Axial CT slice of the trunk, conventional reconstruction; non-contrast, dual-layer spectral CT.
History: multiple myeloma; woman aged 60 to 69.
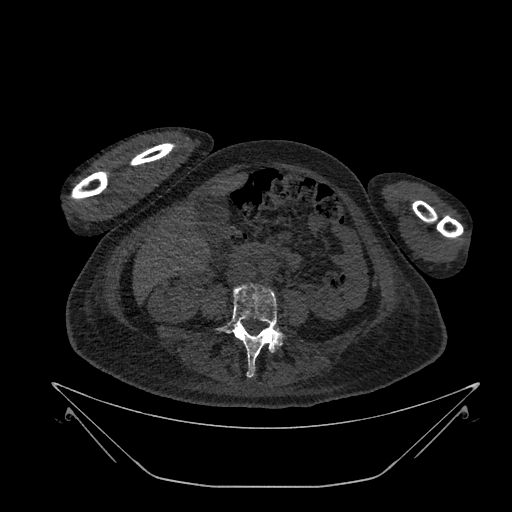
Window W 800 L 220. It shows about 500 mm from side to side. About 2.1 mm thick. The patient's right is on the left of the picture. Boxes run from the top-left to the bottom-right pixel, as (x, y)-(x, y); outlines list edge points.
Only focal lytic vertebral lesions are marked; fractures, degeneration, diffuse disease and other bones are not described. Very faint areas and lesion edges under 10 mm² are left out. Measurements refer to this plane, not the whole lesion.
The slice lies in the lumbar spine.
Level: L4.
L4 lies at (216, 284)-(284, 376).
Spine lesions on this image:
Focal osteolytic lesion, 27 mm, at (236, 291)-(244, 318). Focal osteolytic lesion, 10 mm, at (246, 287)-(254, 294). 11 mm focal osteolytic lesion, at (250, 307)-(254, 317). 5 mm focal osteolytic lesion, at (258, 287)-(261, 291). 22 mm focal osteolytic lesion, at (258, 301)-(273, 320).
Total: five focal osteolytic lesions. Largest: 27 mm.